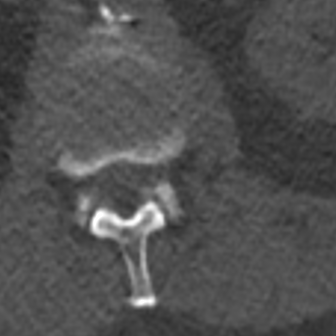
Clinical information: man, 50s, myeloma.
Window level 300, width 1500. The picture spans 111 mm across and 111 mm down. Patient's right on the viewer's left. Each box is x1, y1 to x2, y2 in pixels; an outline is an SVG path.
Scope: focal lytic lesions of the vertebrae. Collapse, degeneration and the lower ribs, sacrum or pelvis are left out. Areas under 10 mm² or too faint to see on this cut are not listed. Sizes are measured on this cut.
Axial CT of the spine, zoomed in, conventional reconstruction; low-dose, no contrast.
Region: lumbar spine.
Levels in the slice: L1 and L2.
L1 lies at x1=60 y1=137 x2=181 y2=308.
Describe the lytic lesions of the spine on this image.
No lytic lesion was outlined on this cut.